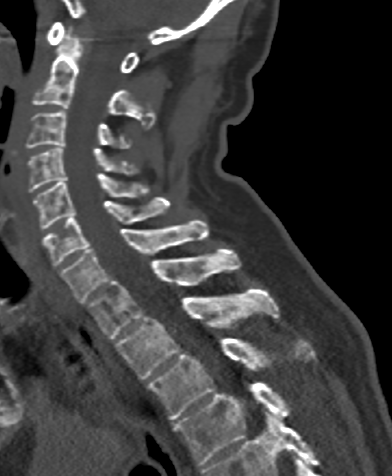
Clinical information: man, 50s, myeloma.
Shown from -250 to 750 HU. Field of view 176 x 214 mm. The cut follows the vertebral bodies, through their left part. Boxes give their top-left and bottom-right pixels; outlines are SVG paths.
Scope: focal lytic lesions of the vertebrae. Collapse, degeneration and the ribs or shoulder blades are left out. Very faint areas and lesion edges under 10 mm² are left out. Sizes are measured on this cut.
Spine CT, sagittal reformat, conventional reconstruction; low-dose, no contrast.
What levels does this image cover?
Levels shown: C1 to T6.
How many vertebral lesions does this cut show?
Ten focal lytic lesions.
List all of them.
Focal lytic lesion, 5 x 3 mm, seen as 2 separate areas, of which the first was measured, x1=35 y1=117 x2=45 y2=124 and x1=35 y1=130 x2=41 y2=140.
Focal lytic lesion, 6 x 3 mm, at x1=46 y1=193 x2=54 y2=204.
Focal lytic lesion, 8 x 4 mm, at x1=59 y1=197 x2=67 y2=213.
Focal lytic lesion, 13 x 6 mm, at x1=53 y1=227 x2=73 y2=251.
Focal lytic lesion, 6 x 4 mm, at x1=101 y1=301 x2=110 y2=313.
Focal lytic lesion, 6 x 6 mm, at x1=107 y1=286 x2=119 y2=299.
Focal lytic lesion, 4 x 3 mm, at x1=172 y1=402 x2=179 y2=411.
Focal lytic lesion, 10 x 6 mm, at x1=196 y1=430 x2=212 y2=448.
Focal lytic lesion, 10 x 6 mm, at x1=211 y1=401 x2=225 y2=423.
Focal lytic lesion, partly visible, at x1=228 y1=461 x2=245 y2=475.